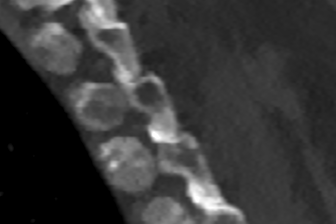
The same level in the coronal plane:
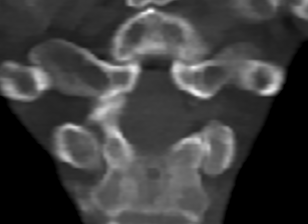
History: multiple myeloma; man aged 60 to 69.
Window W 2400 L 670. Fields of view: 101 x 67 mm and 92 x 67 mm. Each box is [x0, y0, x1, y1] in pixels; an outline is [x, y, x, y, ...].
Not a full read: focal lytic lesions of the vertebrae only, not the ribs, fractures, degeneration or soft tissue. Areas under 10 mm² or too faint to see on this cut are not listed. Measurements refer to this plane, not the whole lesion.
Spine CT, one level in sagittal and coronal reformats, monoenergetic 40 keV image; low-dose technique without contrast.
Region: thoracic spine.
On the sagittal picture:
Osteolytic lesion, 6 x 5 mm, at [139, 83, 154, 102].
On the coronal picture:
Osteolytic lesion, 9 x 5 mm, outline [89, 64, 94, 65, 104, 77, 102, 83, 89, 83, 79, 73, 79, 65].
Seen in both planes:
Sagittal [139, 83, 154, 102] matches coronal [78, 64, 105, 84]; AP 5 mm, transverse 8 mm, craniocaudal 6 mm.